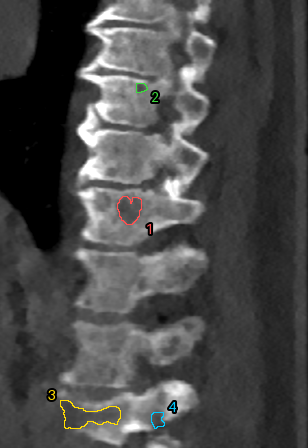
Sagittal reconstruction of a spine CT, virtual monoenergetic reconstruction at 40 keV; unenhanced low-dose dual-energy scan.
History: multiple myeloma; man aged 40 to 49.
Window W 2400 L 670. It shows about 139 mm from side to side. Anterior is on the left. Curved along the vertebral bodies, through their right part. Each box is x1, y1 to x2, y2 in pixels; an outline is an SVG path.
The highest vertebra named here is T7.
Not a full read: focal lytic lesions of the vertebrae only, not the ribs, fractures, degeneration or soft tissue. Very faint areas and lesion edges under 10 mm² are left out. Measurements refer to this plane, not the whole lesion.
Vertebrae in view: T7 to L2.
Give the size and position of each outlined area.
1. Focal osteolytic lesion, 12 x 10 mm, at x1=118 y1=197 x2=140 y2=223.
2. 5 x 3 mm focal osteolytic lesion, at x1=137 y1=84 x2=146 y2=91.
3. 27 x 12 mm focal osteolytic lesion, at x1=61 y1=401 x2=119 y2=427.
4. Focal osteolytic lesion, 7 x 5 mm, at x1=152 y1=413 x2=163 y2=427.